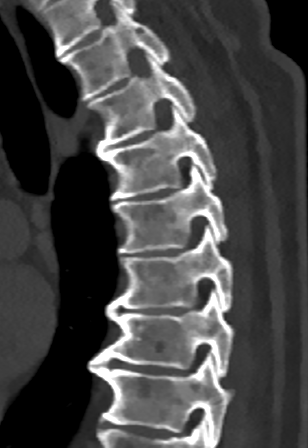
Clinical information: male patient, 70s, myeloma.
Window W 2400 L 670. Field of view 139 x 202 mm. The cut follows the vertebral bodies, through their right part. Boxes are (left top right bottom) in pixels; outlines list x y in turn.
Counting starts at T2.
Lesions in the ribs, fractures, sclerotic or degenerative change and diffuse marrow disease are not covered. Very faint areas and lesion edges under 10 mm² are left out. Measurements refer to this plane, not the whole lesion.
Sagittal reconstruction of a spine CT, virtual monoenergetic reconstruction at 40 keV; non-contrast, dual-layer spectral CT.
Levels shown: T2 to T10.
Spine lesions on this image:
[{"label": "lytic lesion", "size": "6 by 4 mm", "location": "(151 205 162 214)"},
{"label": "lytic lesion", "size": "13 by 8 mm", "location": "(142 326 165 352)"}]